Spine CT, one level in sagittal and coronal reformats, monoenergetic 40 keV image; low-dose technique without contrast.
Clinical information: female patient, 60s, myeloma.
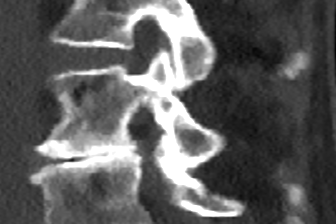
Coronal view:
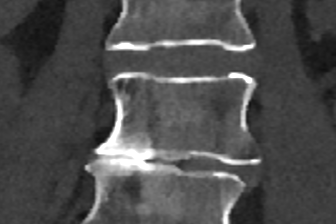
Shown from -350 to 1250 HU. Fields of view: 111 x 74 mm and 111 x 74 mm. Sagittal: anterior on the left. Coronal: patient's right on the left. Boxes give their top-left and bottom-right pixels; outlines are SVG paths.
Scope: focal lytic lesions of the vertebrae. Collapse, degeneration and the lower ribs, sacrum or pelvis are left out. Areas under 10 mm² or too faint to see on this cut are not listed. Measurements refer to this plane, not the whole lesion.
Region: lumbar spine.
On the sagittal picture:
| Label | Size on this cut | Position |
|---|---|---|
| lytic lesion | 13 by 6 mm | outline M92 77H103L104 90L86 91L81 103L76 104L73 96L74 87L83 80L89 84Z |
| lytic lesion | 8 by 5 mm | x1=89 y1=173 x2=105 y2=196 |
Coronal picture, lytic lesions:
| Label | Size on this cut | Position |
|---|---|---|
| lytic lesion | 7 by 4 mm | x1=118 y1=80 x2=137 y2=93 |
| lytic lesion | 8 by 5 mm | x1=123 y1=176 x2=139 y2=198 |
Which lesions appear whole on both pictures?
Sagittal x1=73 y1=77 x2=104 y2=104 matches coronal x1=118 y1=80 x2=137 y2=93.
Sagittal x1=89 y1=173 x2=105 y2=196 matches coronal x1=123 y1=176 x2=139 y2=198.